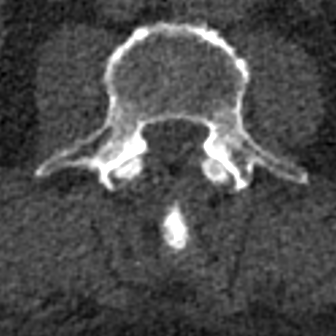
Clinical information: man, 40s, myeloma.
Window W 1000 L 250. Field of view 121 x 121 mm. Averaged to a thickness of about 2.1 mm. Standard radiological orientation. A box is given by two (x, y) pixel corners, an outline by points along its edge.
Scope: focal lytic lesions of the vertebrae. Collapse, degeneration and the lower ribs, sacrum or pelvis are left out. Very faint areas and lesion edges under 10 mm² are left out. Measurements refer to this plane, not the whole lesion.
Transverse CT image centered on the spine, conventional image; low-dose, no contrast.
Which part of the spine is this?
Lumbar spine.
The slice cuts parts of L3 and L4.
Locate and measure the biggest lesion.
No lytic lesion was outlined on this cut.